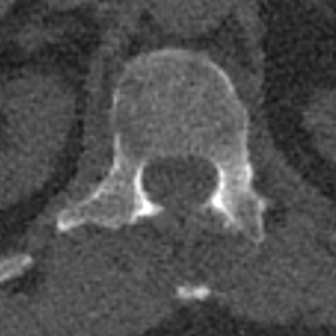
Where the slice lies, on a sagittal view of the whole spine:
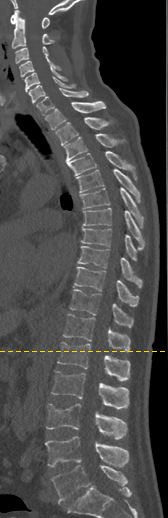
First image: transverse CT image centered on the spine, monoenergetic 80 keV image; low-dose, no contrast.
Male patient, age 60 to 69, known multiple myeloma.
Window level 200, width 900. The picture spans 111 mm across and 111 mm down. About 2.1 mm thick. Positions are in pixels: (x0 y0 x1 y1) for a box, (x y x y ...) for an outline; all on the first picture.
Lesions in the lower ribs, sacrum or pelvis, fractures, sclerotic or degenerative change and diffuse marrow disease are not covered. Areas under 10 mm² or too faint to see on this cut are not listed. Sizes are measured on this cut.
The slice cuts parts of T12 and L1.
The vertebra's cross-section is at (57 50 266 243).
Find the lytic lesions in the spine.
Lytic lesion, 16 by 6 mm, outline (118 112 127 113 139 139 148 143 139 157 132 152 117 128). 9 by 7 mm lytic lesion, at (120 74 142 99). Lytic lesion, 8 by 5 mm, at (185 62 207 78). Lytic lesion, 10 by 6 mm, at (217 118 243 143).
Total: four lytic lesions. The largest measures 16 by 6 mm.